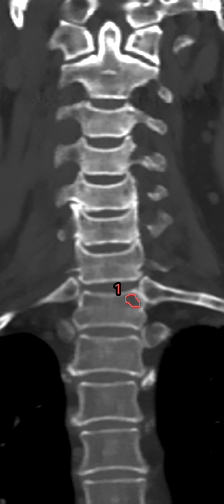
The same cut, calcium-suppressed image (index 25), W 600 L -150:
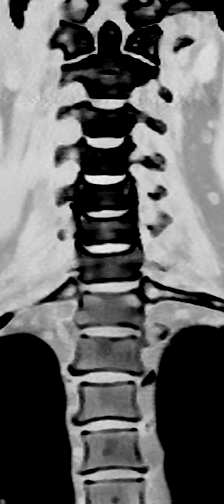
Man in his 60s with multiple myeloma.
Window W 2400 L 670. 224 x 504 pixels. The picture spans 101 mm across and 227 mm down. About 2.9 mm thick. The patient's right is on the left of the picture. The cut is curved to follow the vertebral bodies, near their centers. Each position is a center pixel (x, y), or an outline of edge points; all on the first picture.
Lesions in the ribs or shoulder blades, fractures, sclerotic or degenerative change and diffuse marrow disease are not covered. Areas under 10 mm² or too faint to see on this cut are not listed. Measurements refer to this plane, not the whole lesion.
Top picture: coronal reconstruction of a spine CT, monoenergetic 40 keV image; non-contrast, dual-layer spectral CT.
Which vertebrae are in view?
Levels shown: C1 to T5.
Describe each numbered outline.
1. Lytic lesion, 7 by 4 mm, at center (132, 300).